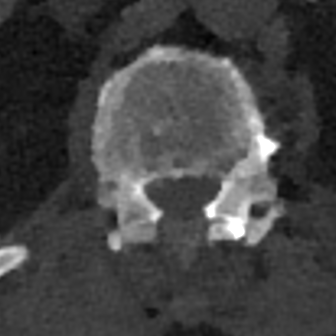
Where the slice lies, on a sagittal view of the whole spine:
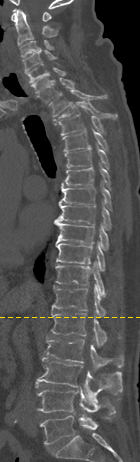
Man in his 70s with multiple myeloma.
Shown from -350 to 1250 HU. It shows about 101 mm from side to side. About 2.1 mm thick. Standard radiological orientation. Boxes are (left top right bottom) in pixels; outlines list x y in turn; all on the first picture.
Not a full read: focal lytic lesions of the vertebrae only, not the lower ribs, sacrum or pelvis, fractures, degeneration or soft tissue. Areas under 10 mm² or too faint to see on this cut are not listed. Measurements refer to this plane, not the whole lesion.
Top picture: axial CT of the spine, zoomed in, monoenergetic 40 keV image; low-dose technique without contrast.
Levels in the slice: T12 and L1.
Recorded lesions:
No lytic lesion is recorded on this cut.